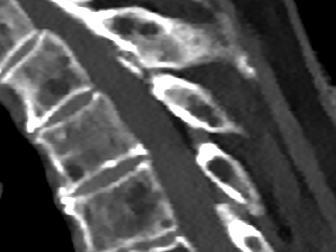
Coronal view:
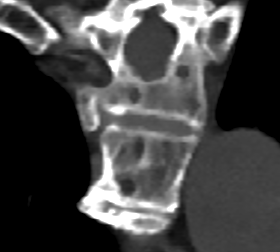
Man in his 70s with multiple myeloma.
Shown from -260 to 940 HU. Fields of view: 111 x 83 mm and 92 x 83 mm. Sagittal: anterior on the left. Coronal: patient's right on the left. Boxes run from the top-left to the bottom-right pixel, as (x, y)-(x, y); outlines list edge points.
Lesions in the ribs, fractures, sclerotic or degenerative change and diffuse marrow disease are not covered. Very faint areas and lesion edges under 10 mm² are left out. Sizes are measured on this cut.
Two enlarged CT reformats of a vertebra, sagittal then coronal, monoenergetic 40 keV image; low-dose, no contrast.
Region: thoracic spine.
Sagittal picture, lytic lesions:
17 x 9 mm lytic lesion, outline (61, 57) (68, 59) (65, 67) (74, 74) (78, 81) (67, 93) (52, 103) (43, 104) (40, 97) (51, 94) (43, 84) (51, 78) (60, 76). 14 x 6 mm lytic lesion, at (116, 16)-(156, 34). Lytic lesion, 6 x 5 mm, at (66, 164)-(83, 180). 15 x 11 mm lytic lesion, outline (136, 182) (141, 182) (148, 189) (148, 196) (154, 203) (154, 210) (148, 216) (148, 220) (138, 228) (131, 226) (128, 222) (134, 216) (131, 206) (120, 196) (114, 197) (114, 192) (127, 194).
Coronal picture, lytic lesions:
Lytic lesion, 5 x 4 mm, at (127, 88)-(140, 101). 5 x 4 mm lytic lesion, at (177, 66)-(188, 78). Lytic lesion, 8 x 5 mm, at (185, 88)-(199, 110). Lytic lesion, 6 x 4 mm, seen as 2 separate areas, of which the first was measured, (153, 166)-(167, 180) and (133, 139)-(143, 157).
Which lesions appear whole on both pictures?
The lesion at (40, 57)-(78, 104) (sagittal) is the one at (127, 88)-(140, 101) (coronal): 13 mm front to back, 4 mm side to side, 16 mm tall.